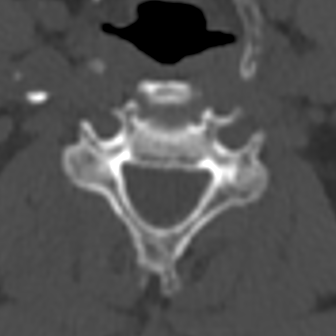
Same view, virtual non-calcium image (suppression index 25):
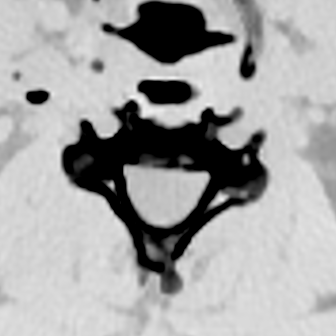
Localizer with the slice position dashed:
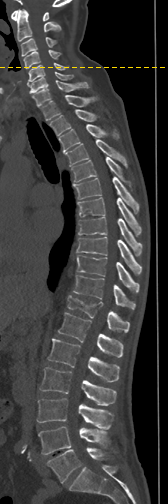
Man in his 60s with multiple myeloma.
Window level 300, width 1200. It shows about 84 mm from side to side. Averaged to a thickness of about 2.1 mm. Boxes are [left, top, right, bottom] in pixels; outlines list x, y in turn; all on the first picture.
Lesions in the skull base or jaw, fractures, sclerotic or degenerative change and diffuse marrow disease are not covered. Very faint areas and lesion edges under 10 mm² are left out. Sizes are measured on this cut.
First image: transverse CT image centered on the spine, monoenergetic 80 keV image; non-contrast, dual-layer spectral CT.
The slice cuts parts of C4 and C5.
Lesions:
No lytic lesion is recorded on this cut.